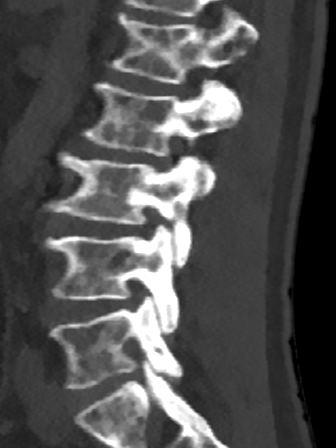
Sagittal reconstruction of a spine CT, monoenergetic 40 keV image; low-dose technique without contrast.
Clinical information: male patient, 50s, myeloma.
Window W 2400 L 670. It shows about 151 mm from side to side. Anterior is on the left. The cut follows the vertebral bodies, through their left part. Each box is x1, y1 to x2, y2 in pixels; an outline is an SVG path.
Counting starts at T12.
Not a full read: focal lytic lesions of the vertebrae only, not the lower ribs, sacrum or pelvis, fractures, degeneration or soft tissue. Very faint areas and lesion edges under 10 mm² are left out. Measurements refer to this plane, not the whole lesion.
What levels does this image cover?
The image shows T12 to L5.
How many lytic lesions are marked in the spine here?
Six lytic lesions.
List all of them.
- 6 by 3 mm lytic lesion, at x1=127 y1=57 x2=138 y2=64.
- 6 by 4 mm lytic lesion, in 3 parts (size of the first), x1=157 y1=31 x2=168 y2=44, x1=174 y1=28 x2=184 y2=36 and x1=142 y1=29 x2=152 y2=34.
- 25 by 11 mm lytic lesion, in 4 parts (size of the first), outline M149 101L169 102L170 107L161 123L154 124L151 127V133L146 143L142 146H136L133 143L135 133L141 130L136 128L133 124L151 123L150 121L138 118L139 113L147 106Z, x1=103 y1=124 x2=115 y2=139, x1=114 y1=97 x2=130 y2=105 and x1=154 y1=133 x2=161 y2=149.
- 18 by 14 mm lytic lesion, at x1=97 y1=167 x2=136 y2=199.
- 14 by 6 mm lytic lesion, in 2 parts (size of the first), x1=80 y1=243 x2=108 y2=255 and x1=107 y1=252 x2=130 y2=269.
- 20 by 13 mm lytic lesion, in 2 parts (size of the first), outline M100 322L104 323V327L98 333V338L94 343L90 344L83 353L76 351V346L63 336V329L78 330L90 328Z and x1=78 y1=360 x2=90 y2=371.